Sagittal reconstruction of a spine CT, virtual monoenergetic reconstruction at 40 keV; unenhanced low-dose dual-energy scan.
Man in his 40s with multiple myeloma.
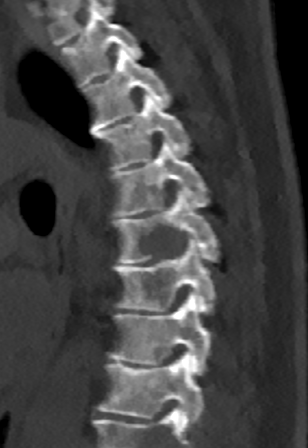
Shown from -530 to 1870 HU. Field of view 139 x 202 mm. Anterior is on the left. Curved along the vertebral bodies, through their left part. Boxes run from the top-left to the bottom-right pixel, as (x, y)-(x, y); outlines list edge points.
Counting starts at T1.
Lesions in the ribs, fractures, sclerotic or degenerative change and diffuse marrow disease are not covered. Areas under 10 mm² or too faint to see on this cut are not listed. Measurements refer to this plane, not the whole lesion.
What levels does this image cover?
The image shows T1 to T10.
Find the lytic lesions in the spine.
- 13 x 8 mm lytic lesion, at (130, 180)-(157, 198).
- 17 x 11 mm lytic lesion, at (139, 223)-(164, 257).
- 10 x 8 mm lytic lesion, at (144, 276)-(166, 296).
- 6 x 4 mm lytic lesion, at (154, 348)-(163, 358).
- 6 x 4 mm lytic lesion, at (108, 424)-(116, 435).
- Partly shown lytic lesion, at (129, 425)-(181, 447).